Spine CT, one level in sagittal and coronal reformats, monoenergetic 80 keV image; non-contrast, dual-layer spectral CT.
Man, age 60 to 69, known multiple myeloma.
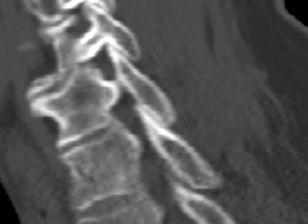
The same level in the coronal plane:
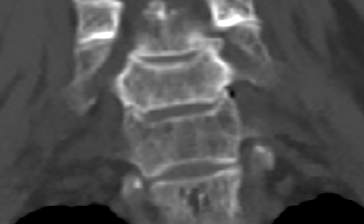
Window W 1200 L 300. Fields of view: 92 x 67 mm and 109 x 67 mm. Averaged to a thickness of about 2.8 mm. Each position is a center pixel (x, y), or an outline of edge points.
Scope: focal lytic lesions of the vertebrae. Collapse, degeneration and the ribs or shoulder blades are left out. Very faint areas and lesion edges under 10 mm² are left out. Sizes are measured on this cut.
Cervical and thoracic spine.
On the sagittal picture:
Osteolytic lesion, 0.6 x 0.5 cm, at center (81, 95).
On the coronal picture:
Osteolytic lesion, 0.5 x 0.4 cm, at center (225, 118).
Osteolytic lesion, 0.8 x 0.3 cm, at center (194, 201).
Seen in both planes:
Sagittal center (81, 95) matches coronal center (225, 118); AP 5 mm, transverse 4 mm, craniocaudal 5 mm.